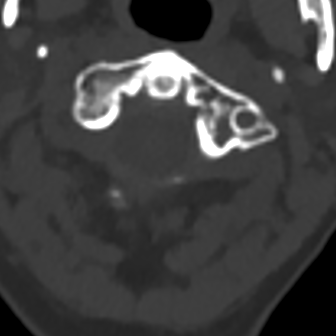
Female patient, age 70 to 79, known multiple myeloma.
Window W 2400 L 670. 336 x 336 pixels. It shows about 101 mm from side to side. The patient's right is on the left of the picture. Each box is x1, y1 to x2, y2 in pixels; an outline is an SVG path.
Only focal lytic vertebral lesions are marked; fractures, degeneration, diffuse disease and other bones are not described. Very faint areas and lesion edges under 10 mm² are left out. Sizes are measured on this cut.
Spine CT, axial close-up, monoenergetic 40 keV image; non-contrast, dual-layer spectral CT.
Levels in the slice: C1 and C2.
The vertebra's cross-section is at x1=73 y1=50 x2=277 y2=157.
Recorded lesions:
Focal lytic lesion, 6 x 3 mm, at x1=217 y1=122 x2=228 y2=141.
In all, one focal lytic lesion on this image.